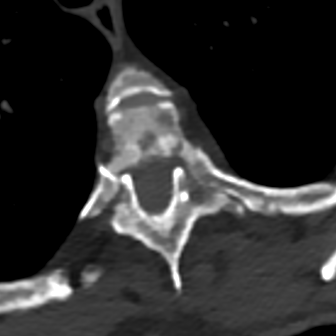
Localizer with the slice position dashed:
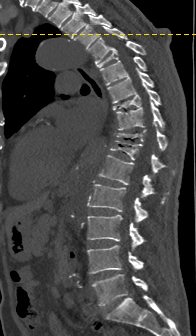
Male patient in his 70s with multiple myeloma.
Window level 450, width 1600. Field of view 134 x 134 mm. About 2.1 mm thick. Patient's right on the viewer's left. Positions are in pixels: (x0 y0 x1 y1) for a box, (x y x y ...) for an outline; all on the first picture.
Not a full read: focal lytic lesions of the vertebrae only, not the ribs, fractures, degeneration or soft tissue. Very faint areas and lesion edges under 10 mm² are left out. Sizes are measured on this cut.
First image: transverse CT image centered on the spine, 40 keV virtual monoenergetic image; unenhanced low-dose dual-energy scan.
Levels in the slice: T3, T4 and T5.
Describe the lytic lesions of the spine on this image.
Lytic lesion, 6 x 5 mm, at (157 111 170 125).
Lytic lesion, 12 x 7 mm, outline (187 177 193 178 204 189 206 197 201 203 195 203 191 200 188 193).